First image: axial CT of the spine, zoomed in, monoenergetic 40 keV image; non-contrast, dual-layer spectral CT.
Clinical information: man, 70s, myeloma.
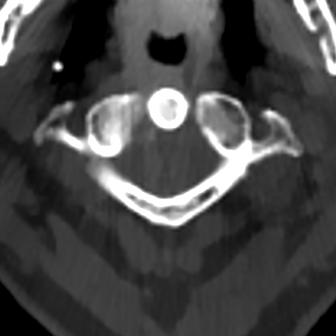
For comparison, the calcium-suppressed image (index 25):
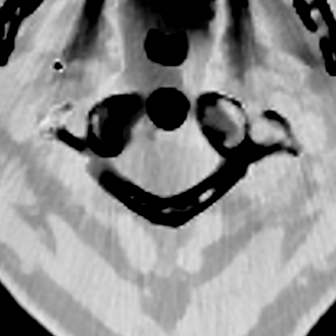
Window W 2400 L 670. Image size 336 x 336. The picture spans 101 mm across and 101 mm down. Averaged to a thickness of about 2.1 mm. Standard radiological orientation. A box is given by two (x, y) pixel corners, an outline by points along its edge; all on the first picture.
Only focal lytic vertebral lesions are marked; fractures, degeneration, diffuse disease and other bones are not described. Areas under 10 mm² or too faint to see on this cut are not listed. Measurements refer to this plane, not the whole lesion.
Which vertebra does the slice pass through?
The slice cuts parts of C1 and C2.
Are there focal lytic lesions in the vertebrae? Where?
No lytic lesion was outlined on this cut.